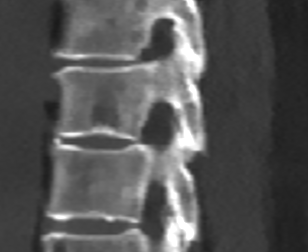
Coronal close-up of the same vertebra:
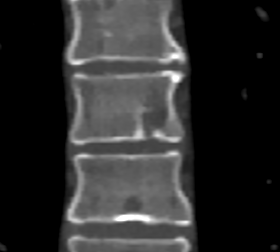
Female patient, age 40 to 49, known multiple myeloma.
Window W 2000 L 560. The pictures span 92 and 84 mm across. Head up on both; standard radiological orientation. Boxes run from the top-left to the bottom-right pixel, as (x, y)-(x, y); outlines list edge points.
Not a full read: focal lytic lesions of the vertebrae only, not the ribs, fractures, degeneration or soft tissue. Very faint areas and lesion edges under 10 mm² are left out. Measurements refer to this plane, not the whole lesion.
Two enlarged CT reformats of a vertebra, sagittal then coronal, virtual monoenergetic reconstruction at 40 keV; low-dose technique without contrast.
Thoracic spine.
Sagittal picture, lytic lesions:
1.6 x 0.9 cm osteolytic lesion, at (92, 81)-(125, 127).
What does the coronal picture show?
- 1.7 x 0.8 cm osteolytic lesion, at (143, 85)-(168, 138).
- 0.6 x 0.4 cm osteolytic lesion, at (123, 197)-(142, 210).
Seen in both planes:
The lesion at (92, 81)-(125, 127) (sagittal) is the one at (143, 85)-(168, 138) (coronal): 10 mm front to back, 8 mm side to side, 16 mm tall.